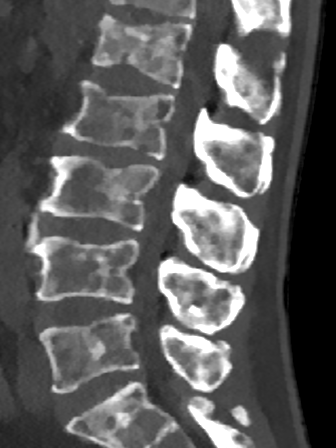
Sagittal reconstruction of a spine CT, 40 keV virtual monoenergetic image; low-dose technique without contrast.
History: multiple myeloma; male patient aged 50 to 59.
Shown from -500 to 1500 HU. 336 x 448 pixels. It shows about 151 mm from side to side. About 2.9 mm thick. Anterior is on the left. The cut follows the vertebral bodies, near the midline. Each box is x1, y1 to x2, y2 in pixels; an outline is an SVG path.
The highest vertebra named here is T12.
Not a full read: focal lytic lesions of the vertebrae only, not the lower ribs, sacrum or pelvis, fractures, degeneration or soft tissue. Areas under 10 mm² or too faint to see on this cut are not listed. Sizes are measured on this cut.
The image shows T12 to L5.
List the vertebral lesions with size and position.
[{"label": "osteolytic lesion", "size": "partly shown", "location": "x1=177 y1=0 x2=189 y2=7"},
{"label": "osteolytic lesion", "size": "6 x 4 mm", "location": "x1=175 y1=33 x2=184 y2=45"},
{"label": "osteolytic lesion", "size": "13 x 8 mm", "location": "in 2 parts (size of the first), outline M84 119L106 121V123L104 128L96 136H87L82 135L78 128L80 121Z and x1=118 y1=106 x2=133 y2=115"},
{"label": "osteolytic lesion", "size": "5 x 3 mm", "location": "x1=123 y1=129 x2=133 y2=136"},
{"label": "osteolytic lesion", "size": "13 x 9 mm", "location": "in 2 parts (size of the first), outline M150 126L157 129L156 139L159 149L155 151H139V146L141 144L140 139L146 135L145 132Z and x1=156 y1=101 x2=168 y2=118"},
{"label": "osteolytic lesion", "size": "6 x 4 mm", "location": "x1=243 y1=180 x2=254 y2=191"},
{"label": "osteolytic lesion", "size": "24 x 20 mm", "location": "outline M83 165H92L95 169L102 170L100 183L94 186V191L104 194L108 209H104L91 201L88 206L94 209L89 207L87 211H84L82 205L74 207L69 202L71 197L61 196L67 195L70 191L64 190L63 186L71 179L72 172Z"},
{"label": "osteolytic lesion", "size": "23 x 12 mm", "location": "in 2 parts (size of the first), outline M125 245H129L131 251L122 254L125 262L117 267L116 272L113 274L116 278L122 280L123 283L117 291H108L105 285L107 281L112 278L109 274V270L112 267L109 264L110 259L105 255L104 251L114 253L116 250H122Z and outline M88 259L95 261L98 266L87 274V279L59 281L52 270L53 268H83L84 261Z"},
{"label": "osteolytic lesion", "size": "9 x 6 mm", "location": "x1=57 y1=349 x2=70 y2=365"},
{"label": "osteolytic lesion", "size": "24 x 14 mm", "location": "in 2 parts (size of the first), outline M98 328L110 330L114 335L119 333L118 339L115 342L122 344L125 348L131 349L130 353L133 361L131 363H124L121 360L117 362L109 360L103 363L101 357L105 354L107 348L97 334L90 330Z and x1=73 y1=368 x2=81 y2=379"}]